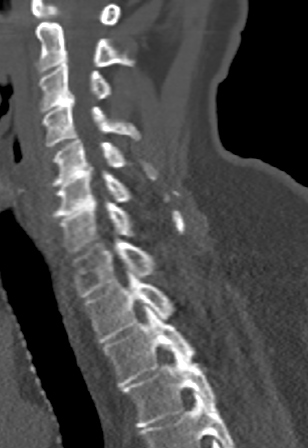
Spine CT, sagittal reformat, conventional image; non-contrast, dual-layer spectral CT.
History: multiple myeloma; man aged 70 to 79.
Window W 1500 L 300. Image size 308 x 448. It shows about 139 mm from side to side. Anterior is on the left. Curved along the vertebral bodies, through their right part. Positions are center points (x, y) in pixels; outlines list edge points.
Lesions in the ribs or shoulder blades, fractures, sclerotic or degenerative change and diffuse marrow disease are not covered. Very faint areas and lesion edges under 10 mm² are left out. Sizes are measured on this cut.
Vertebrae in view: C1 to T5.
Spine lesions on this image:
Osteolytic lesion, 8 x 6 mm, at center (89, 279).